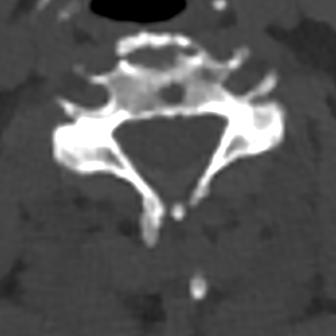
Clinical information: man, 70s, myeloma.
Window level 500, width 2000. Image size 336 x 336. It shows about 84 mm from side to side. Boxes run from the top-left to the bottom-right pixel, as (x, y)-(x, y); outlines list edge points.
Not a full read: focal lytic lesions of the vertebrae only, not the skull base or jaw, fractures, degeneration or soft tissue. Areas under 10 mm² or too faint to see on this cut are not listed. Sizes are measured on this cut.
Axial CT of the spine, zoomed in, monoenergetic 40 keV image; non-contrast, dual-layer spectral CT.
Cervical spine.
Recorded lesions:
Focal lytic lesion, 7 by 5 mm, at (159, 84)-(185, 102).
Summary: one focal lytic lesion.